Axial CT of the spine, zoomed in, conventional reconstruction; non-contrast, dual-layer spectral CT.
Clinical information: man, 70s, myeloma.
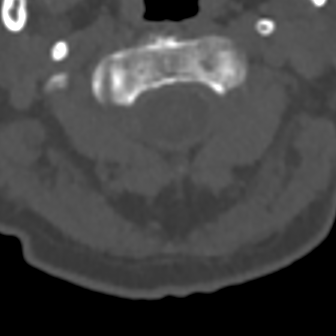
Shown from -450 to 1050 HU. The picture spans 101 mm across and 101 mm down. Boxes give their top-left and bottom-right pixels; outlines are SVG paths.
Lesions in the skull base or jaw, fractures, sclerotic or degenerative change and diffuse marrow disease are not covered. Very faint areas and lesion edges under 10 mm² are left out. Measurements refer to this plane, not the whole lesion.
Levels in the slice: C1 and C2.
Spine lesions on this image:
No focal lytic lesion is marked on this image.